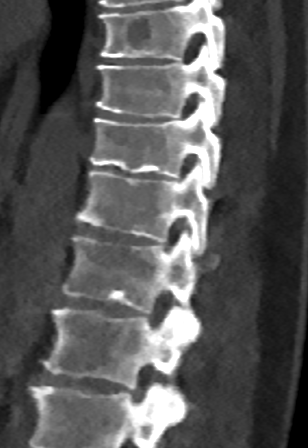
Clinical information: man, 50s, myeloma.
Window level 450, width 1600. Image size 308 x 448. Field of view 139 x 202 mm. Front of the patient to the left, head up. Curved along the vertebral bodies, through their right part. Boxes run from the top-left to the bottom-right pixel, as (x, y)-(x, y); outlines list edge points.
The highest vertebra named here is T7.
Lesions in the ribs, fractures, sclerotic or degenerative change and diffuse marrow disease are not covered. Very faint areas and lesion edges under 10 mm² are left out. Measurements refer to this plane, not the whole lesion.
Spine CT, sagittal reformat, monoenergetic 40 keV image; unenhanced low-dose dual-energy scan.
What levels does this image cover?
The image shows T7 to L2.
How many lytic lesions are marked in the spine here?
Two focal osteolytic lesions.
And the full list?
Focal osteolytic lesion, 14 x 11 mm, at (128, 18)-(151, 47).
Focal osteolytic lesion, 6 x 4 mm, at (171, 265)-(181, 278).